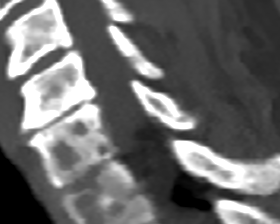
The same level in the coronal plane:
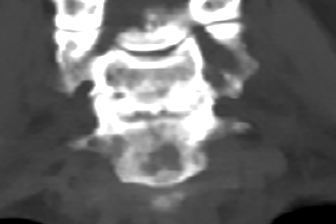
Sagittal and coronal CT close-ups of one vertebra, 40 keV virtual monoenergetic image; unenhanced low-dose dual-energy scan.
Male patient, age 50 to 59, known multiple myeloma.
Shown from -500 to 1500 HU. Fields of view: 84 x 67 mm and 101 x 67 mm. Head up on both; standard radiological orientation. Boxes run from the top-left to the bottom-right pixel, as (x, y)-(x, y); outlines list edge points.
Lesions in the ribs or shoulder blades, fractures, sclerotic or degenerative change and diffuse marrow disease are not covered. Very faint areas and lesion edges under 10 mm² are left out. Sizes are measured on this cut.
Region: cervical and thoracic spine.
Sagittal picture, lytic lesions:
Osteolytic lesion, 9 x 6 mm, in 2 parts (size of the first), outline (60, 142) (80, 157) (68, 170) (60, 167) (59, 159) (53, 150) and (74, 123)-(85, 134). Osteolytic lesion, partly shown, outline (82, 195) (93, 197) (91, 207) (99, 215) (100, 223) (88, 223) (82, 212) (76, 209) (75, 203). Osteolytic lesion, 5 x 3 mm, at (109, 205)-(124, 215).
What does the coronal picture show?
12 x 9 mm osteolytic lesion, outline (167, 142) (178, 151) (178, 169) (168, 169) (164, 166) (155, 173) (146, 172) (148, 154).